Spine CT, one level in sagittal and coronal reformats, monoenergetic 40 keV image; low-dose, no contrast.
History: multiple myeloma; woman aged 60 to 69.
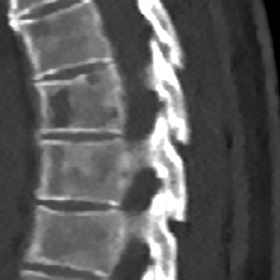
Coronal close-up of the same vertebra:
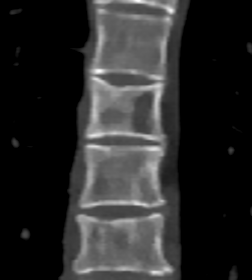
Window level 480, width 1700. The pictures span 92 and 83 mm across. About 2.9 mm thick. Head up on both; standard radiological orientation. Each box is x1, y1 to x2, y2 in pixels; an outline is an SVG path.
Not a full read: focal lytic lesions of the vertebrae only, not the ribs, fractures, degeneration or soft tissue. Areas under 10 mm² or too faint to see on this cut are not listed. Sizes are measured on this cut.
Thoracic spine.
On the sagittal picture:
- 13 x 7 mm osteolytic lesion, at x1=50 y1=89 x2=72 y2=126.
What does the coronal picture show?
- 14 x 7 mm osteolytic lesion, at x1=131 y1=93 x2=151 y2=133.
- 6 x 4 mm osteolytic lesion, at x1=96 y1=175 x2=107 y2=193.
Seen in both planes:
Sagittal x1=50 y1=89 x2=72 y2=126 matches coronal x1=131 y1=93 x2=151 y2=133; AP 7 mm, transverse 7 mm, craniocaudal 13 mm.